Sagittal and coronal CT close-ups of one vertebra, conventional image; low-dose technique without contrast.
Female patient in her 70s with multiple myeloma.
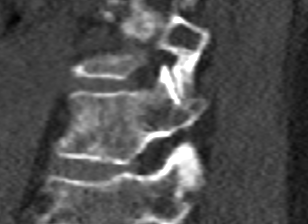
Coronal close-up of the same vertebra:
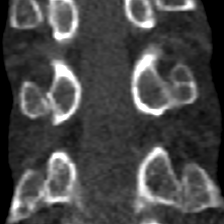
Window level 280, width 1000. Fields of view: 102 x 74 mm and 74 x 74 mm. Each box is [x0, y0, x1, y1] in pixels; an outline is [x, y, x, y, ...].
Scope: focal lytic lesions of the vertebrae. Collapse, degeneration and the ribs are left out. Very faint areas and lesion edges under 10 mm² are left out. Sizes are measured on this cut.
Region: thoracic spine.
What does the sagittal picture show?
- 14 mm osteolytic lesion, at [144, 105, 187, 125].
- 11 mm osteolytic lesion, at [146, 189, 176, 217].
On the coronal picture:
8 mm osteolytic lesion, at [140, 84, 160, 104].
9 mm osteolytic lesion, at [148, 169, 173, 195].
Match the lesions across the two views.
The lesion at [144, 105, 187, 125] (sagittal) is the one at [140, 84, 160, 104] (coronal): 14 mm front to back, 7 mm side to side, 7 mm tall.
The lesion at [146, 189, 176, 217] (sagittal) is the one at [148, 169, 173, 195] (coronal): 10 mm front to back, 8 mm side to side, 9 mm tall.